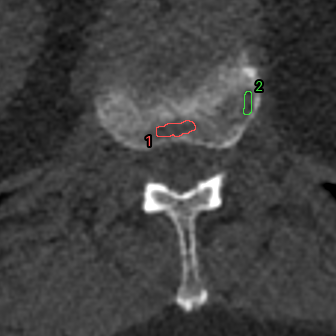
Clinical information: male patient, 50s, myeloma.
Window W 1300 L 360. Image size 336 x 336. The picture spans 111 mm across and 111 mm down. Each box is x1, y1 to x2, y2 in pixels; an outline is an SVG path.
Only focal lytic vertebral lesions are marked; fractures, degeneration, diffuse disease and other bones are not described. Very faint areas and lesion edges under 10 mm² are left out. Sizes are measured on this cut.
Axial CT of the spine, zoomed in, standard (polyenergetic) image; low-dose technique without contrast.
Region: lumbar spine.
The vertebra's cross-section is at x1=97 y1=65 x2=259 y2=310.
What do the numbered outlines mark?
1. 13 by 4 mm focal osteolytic lesion, at x1=157 y1=121 x2=194 y2=135.
2. Focal osteolytic lesion, 7 by 2 mm, at x1=244 y1=92 x2=250 y2=113.